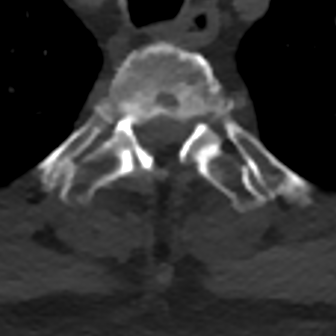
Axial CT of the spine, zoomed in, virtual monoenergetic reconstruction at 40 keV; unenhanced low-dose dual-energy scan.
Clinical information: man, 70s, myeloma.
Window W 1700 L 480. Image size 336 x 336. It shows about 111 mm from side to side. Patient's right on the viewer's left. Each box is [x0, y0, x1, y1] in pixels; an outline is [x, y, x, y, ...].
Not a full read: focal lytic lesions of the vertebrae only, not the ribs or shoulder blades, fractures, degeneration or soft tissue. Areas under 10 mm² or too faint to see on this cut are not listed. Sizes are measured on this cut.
Region: thoracic spine.
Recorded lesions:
0.7 x 0.4 cm lytic lesion, at [156, 94, 176, 105].
0.6 x 0.3 cm lytic lesion, at [186, 71, 200, 84].